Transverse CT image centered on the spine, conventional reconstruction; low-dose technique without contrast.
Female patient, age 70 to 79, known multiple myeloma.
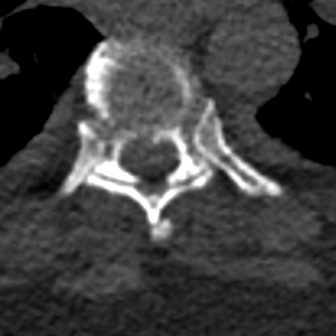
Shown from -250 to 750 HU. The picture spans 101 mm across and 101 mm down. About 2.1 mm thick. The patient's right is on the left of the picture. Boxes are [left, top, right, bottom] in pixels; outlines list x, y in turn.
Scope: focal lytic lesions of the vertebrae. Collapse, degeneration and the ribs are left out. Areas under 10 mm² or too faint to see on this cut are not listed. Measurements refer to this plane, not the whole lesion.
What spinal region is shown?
The slice lies in the thoracic spine.
The slice cuts parts of T6 and T7.
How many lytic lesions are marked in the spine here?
No focal lytic lesion is marked on this image.